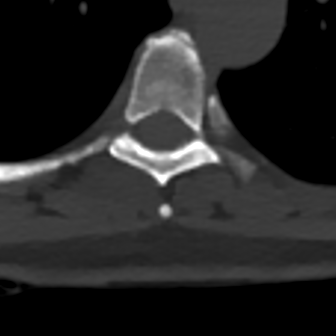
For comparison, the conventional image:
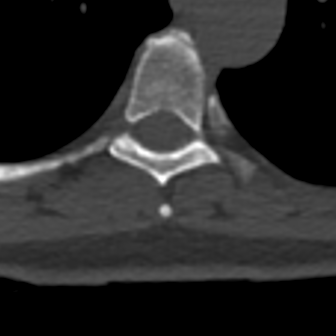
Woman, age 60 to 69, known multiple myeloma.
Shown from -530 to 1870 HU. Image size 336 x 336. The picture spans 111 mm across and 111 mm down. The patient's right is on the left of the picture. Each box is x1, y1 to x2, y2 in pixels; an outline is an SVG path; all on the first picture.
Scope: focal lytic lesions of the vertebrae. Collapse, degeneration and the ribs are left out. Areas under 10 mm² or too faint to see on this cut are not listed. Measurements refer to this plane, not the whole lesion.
Top picture: axial CT slice, enlarged on the vertebra, virtual monoenergetic reconstruction at 40 keV; non-contrast, dual-layer spectral CT.
The slice lies in the thoracic spine.
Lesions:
No lytic lesion is recorded on this cut.